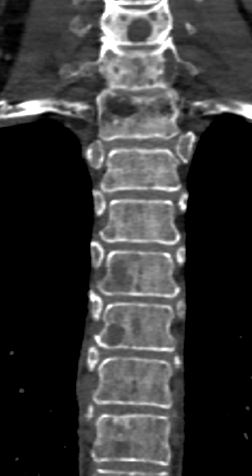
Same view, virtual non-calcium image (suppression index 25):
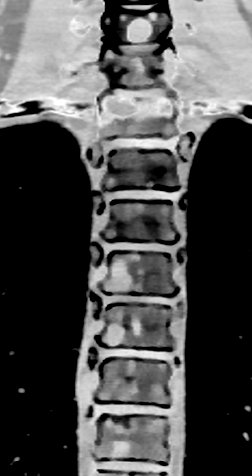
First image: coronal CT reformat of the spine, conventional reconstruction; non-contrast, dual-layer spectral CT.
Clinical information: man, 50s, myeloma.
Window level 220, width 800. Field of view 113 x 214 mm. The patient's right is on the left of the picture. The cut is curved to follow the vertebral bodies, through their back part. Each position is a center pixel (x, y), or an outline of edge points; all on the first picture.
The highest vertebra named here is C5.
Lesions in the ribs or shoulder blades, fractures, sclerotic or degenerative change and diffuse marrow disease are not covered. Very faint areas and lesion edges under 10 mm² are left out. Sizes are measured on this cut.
Levels shown: C5 to T8.
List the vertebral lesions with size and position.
12 by 10 mm focal osteolytic lesion, at center (138, 30). Focal osteolytic lesion, 14 by 8 mm, at center (172, 64). Focal osteolytic lesion, 18 by 12 mm, at center (119, 110). Focal osteolytic lesion, 6 by 5 mm, at center (165, 108). 6 by 3 mm focal osteolytic lesion, at center (109, 232). 4 by 3 mm focal osteolytic lesion, at center (170, 235). 15 by 11 mm focal osteolytic lesion, at center (117, 275). 13 by 8 mm focal osteolytic lesion, at center (114, 331). 8 by 3 mm focal osteolytic lesion, at center (135, 326). Focal osteolytic lesion, 9 by 7 mm, at center (121, 449). Focal osteolytic lesion, 4 by 3 mm, at center (118, 429).
Summary: eleven focal osteolytic lesions. Largest: 18 by 12 mm.